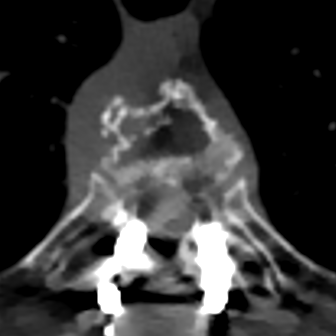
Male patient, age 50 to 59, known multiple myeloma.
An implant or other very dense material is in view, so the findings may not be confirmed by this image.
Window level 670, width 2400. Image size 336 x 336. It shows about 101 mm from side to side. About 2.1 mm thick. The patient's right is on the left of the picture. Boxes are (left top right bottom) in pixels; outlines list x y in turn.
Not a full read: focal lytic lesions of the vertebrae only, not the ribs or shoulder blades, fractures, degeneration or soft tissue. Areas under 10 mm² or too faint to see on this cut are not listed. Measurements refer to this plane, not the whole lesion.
Axial CT of the spine, zoomed in, virtual monoenergetic reconstruction at 40 keV; non-contrast, dual-layer spectral CT.
The slice lies in the thoracic spine.
Recorded lesions:
- Focal osteolytic lesion, 20 x 16 mm, at (144 103 207 155).